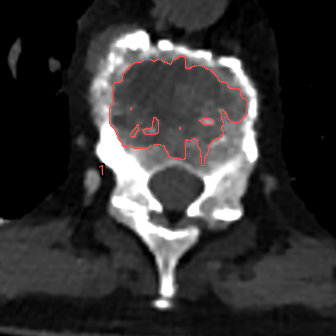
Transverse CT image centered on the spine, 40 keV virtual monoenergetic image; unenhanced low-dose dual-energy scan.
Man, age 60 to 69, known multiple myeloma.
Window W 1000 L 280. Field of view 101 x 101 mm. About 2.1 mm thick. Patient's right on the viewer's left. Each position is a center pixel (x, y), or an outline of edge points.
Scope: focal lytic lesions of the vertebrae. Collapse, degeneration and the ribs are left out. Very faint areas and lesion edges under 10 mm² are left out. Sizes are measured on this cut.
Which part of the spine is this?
Region: thoracic spine.
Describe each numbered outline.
1. 41 by 30 mm focal osteolytic lesion, outline (179, 57) (186, 69) (209, 70) (246, 101) (246, 112) (237, 121) (218, 109) (222, 133) (208, 144) (203, 164) (195, 137) (184, 140) (183, 158) (174, 157) (160, 143) (124, 145) (110, 122) (113, 86) (133, 64) (160, 60) (170, 65).